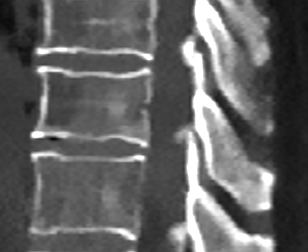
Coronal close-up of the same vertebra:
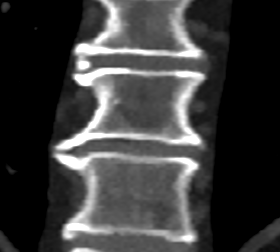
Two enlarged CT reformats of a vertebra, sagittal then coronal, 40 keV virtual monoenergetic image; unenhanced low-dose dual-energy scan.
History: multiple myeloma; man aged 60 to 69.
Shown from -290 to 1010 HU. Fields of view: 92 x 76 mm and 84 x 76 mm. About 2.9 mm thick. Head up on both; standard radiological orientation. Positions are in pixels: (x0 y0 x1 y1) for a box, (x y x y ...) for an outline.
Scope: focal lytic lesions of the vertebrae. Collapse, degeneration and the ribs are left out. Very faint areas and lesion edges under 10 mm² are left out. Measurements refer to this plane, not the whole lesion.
The pictures show the thoracic spine.
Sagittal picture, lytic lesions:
Partly shown focal lytic lesion, in 2 parts, (134 0 149 19) and (134 26 149 41). 16 x 9 mm focal lytic lesion, at (47 74 78 125).
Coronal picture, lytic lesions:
18 x 15 mm focal lytic lesion, at (117 76 170 127). 8 x 6 mm focal lytic lesion, outline (154 200 160 200 168 210 167 219 159 227 155 226 157 213 145 205).
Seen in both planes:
Sagittal (47 74 78 125) matches coronal (117 76 170 127); AP 9 mm, transverse 16 mm, craniocaudal 15 mm.